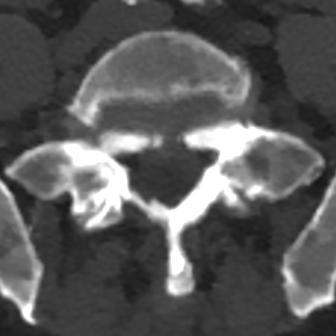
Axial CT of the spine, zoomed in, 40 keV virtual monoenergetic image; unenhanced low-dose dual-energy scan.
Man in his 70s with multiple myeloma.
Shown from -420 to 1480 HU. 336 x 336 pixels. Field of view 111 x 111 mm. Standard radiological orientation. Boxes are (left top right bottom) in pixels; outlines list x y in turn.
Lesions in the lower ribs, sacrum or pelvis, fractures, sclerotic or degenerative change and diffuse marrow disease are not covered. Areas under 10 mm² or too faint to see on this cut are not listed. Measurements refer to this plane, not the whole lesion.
The slice lies in the lumbar spine.
Vertebra: (68 32 250 229).
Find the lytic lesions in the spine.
No lytic lesion is recorded on this cut.